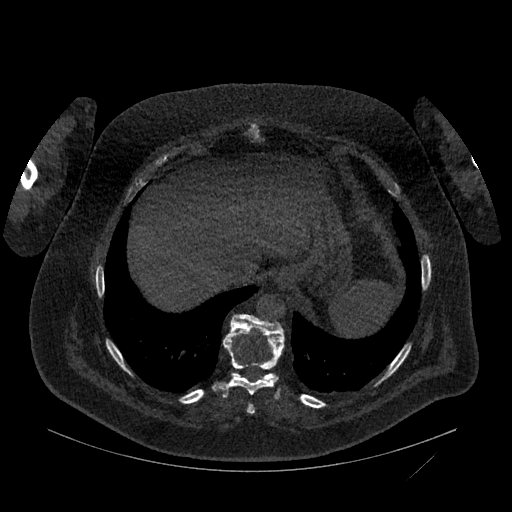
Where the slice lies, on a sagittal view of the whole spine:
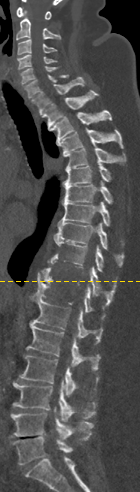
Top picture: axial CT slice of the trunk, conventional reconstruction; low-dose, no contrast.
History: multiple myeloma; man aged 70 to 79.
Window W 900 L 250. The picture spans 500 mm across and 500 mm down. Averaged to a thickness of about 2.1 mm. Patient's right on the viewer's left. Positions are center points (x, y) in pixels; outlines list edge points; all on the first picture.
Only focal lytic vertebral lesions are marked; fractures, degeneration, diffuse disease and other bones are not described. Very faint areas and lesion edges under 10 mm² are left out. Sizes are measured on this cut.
Levels in the slice: T9, T10 and T11.
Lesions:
Focal lytic lesion, 44 mm, outline (258, 332) (266, 337) (268, 347) (266, 351) (268, 352) (270, 350) (272, 356) (267, 360) (263, 357) (259, 362) (253, 361) (250, 364) (240, 364) (234, 357) (232, 337) (240, 336) (241, 334) (251, 336).
In all, one focal lytic lesion on this image.